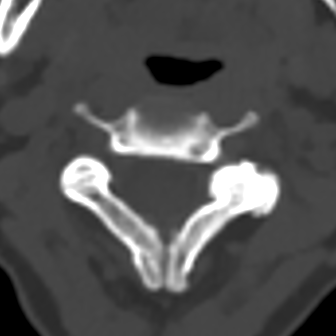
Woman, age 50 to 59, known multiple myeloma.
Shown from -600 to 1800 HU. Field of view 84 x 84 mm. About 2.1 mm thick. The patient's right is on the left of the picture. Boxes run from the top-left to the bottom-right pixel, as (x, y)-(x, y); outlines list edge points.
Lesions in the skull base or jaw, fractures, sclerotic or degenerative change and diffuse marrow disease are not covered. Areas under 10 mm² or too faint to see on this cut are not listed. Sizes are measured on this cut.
Axial CT slice, enlarged on the vertebra, 40 keV virtual monoenergetic image; low-dose, no contrast.
The slice cuts parts of C2 and C3.
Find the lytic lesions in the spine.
No focal lytic lesion is marked on this image.